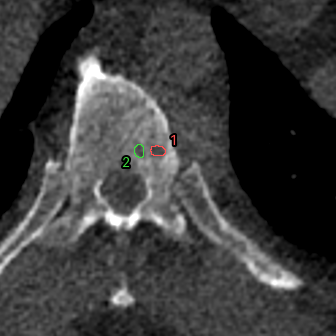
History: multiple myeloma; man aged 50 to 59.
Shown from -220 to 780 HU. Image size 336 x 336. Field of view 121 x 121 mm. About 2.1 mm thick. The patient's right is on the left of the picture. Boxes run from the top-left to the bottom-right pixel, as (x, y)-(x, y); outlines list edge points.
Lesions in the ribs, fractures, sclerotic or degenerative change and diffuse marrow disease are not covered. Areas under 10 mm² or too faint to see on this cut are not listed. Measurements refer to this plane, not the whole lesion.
Spine CT, axial close-up, conventional image; low-dose technique without contrast.
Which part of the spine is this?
The slice lies in the thoracic spine.
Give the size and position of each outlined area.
1. 5 x 3 mm osteolytic lesion, at (151, 146)-(164, 154).
2. 4 x 3 mm osteolytic lesion, at (135, 145)-(142, 156).